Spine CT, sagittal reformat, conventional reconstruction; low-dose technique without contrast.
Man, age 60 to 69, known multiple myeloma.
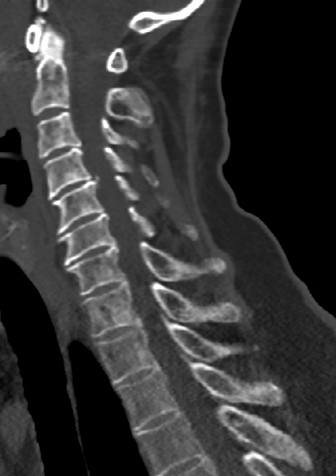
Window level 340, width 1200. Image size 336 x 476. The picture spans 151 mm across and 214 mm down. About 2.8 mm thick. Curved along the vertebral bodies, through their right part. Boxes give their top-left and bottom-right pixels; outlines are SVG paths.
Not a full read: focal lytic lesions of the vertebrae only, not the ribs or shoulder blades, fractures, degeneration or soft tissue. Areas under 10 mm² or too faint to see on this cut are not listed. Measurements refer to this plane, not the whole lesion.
Vertebrae in view: C1 to T5.
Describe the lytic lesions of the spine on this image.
Focal lytic lesion, 4 x 3 mm, at x1=167 y1=297 x2=175 y2=304.